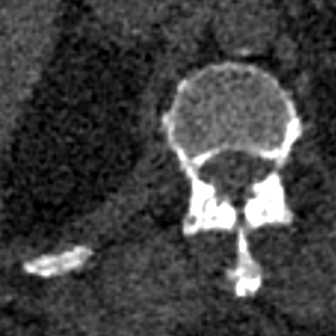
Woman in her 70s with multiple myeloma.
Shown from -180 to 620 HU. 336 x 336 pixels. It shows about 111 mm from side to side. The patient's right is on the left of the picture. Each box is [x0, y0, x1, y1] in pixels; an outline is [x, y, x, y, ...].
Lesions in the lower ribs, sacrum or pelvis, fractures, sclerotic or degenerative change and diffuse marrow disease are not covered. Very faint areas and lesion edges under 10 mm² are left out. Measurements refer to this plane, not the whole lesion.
Transverse CT image centered on the spine, standard (polyenergetic) image; non-contrast, dual-layer spectral CT.
Thoracic and lumbar spine.
The vertebra's cross-section is at [163, 62, 301, 233].
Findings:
No lytic lesion is recorded on this cut.